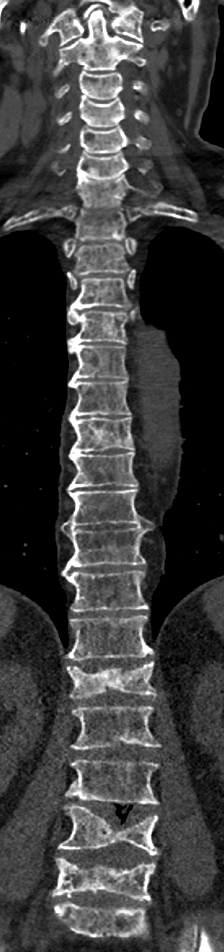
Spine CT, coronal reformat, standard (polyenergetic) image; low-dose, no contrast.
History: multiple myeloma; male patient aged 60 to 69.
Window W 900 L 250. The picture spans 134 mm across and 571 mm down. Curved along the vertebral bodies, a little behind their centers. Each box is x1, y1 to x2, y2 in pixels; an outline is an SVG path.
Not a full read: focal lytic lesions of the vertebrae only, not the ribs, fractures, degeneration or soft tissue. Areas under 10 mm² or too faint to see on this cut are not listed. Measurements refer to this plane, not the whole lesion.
Levels shown: C1 to L5.
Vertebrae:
C1: x1=38 y1=5 x2=169 y2=46; C2: x1=53 y1=9 x2=146 y2=75; C3: x1=56 y1=70 x2=146 y2=99; C4: x1=59 y1=95 x2=148 y2=126; C5: x1=59 y1=125 x2=151 y2=152; C6: x1=52 y1=152 x2=150 y2=180; C7: x1=77 y1=176 x2=161 y2=207; T1: x1=75 y1=210 x2=126 y2=240; T2: x1=74 y1=243 x2=128 y2=275; T3: x1=71 y1=278 x2=130 y2=309; T4: x1=74 y1=311 x2=126 y2=343; T5: x1=72 y1=345 x2=126 y2=380; T6: x1=70 y1=382 x2=130 y2=416; T7: x1=69 y1=417 x2=133 y2=452; T8: x1=68 y1=453 x2=138 y2=489; T9: x1=64 y1=489 x2=149 y2=527; T10: x1=66 y1=524 x2=151 y2=568; T11: x1=65 y1=572 x2=147 y2=610; T12: x1=67 y1=616 x2=154 y2=659; L1: x1=67 y1=662 x2=156 y2=697; L2: x1=72 y1=707 x2=159 y2=749; L3: x1=66 y1=760 x2=157 y2=804; L4: x1=59 y1=805 x2=157 y2=854; L5: x1=52 y1=859 x2=154 y2=899
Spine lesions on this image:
Osteolytic lesion, 9 x 3 mm, at x1=83 y1=76 x2=97 y2=81. 7 x 5 mm osteolytic lesion, at x1=85 y1=133 x2=94 y2=141. 6 x 4 mm osteolytic lesion, at x1=110 y1=213 x2=118 y2=219. Osteolytic lesion, 8 x 4 mm, at x1=116 y1=292 x2=123 y2=303. Osteolytic lesion, 5 x 4 mm, at x1=115 y1=320 x2=121 y2=326. Osteolytic lesion, 7 x 4 mm, at x1=119 y1=424 x2=125 y2=434. 7 x 5 mm osteolytic lesion, in 2 parts (size of the first), x1=95 y1=472 x2=102 y2=481 and x1=106 y1=472 x2=113 y2=480. Osteolytic lesion, 21 x 12 mm, in 2 parts (size of the first), outline M120 495L125 501L128 510L123 513L124 509L121 505H119L118 516L116 514L114 519L111 516L110 519L108 516L101 520H98L96 516L97 509L99 512L103 511L106 508L108 509L110 504V498L111 499L113 497V502L116 505L121 498Z and x1=98 y1=493 x2=103 y2=502. 16 x 8 mm osteolytic lesion, in 2 parts (size of the first), x1=109 y1=532 x2=134 y2=545 and x1=93 y1=535 x2=104 y2=547. 26 x 15 mm osteolytic lesion, in 2 parts (size of the first), outline M87 763H89L91 768H94L95 770L100 769L102 763L110 764L115 767V796V791L112 789L110 791V794L108 789V785L109 788H111V775H102L100 772L99 774L93 775L90 772L89 776L85 772V767Z and x1=131 y1=761 x2=148 y2=792. Osteolytic lesion, 15 x 9 mm, at x1=69 y1=825 x2=86 y2=845. 7 x 6 mm osteolytic lesion, at x1=72 y1=875 x2=81 y2=885.
In all, twelve osteolytic lesions on this image. The largest measures 26 x 15 mm.